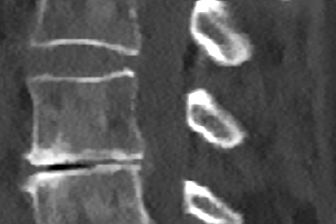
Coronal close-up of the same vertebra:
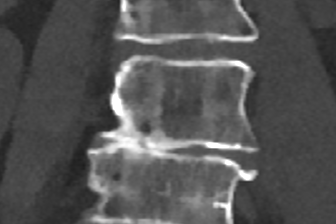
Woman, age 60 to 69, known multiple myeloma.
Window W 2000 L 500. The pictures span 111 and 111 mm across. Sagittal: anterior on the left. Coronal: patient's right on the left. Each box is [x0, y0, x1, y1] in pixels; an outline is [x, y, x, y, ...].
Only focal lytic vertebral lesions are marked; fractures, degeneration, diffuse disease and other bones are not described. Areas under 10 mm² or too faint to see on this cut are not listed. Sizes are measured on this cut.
Spine CT, one level in sagittal and coronal reformats, monoenergetic 40 keV image; non-contrast, dual-layer spectral CT.
Lumbar spine.
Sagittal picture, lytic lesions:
Partly shown osteolytic lesion, at [70, 0, 85, 12]. 6 by 4 mm osteolytic lesion, at [48, 94, 62, 109]. Osteolytic lesion, 19 by 8 mm, at [106, 86, 130, 142].
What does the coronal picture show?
Osteolytic lesion, 6 by 4 mm, at [236, 23, 251, 34]. Osteolytic lesion, 19 by 14 mm, at [161, 75, 202, 131]. 7 by 4 mm osteolytic lesion, at [103, 203, 121, 216].
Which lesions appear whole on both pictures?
Sagittal [106, 86, 130, 142] matches coronal [161, 75, 202, 131].